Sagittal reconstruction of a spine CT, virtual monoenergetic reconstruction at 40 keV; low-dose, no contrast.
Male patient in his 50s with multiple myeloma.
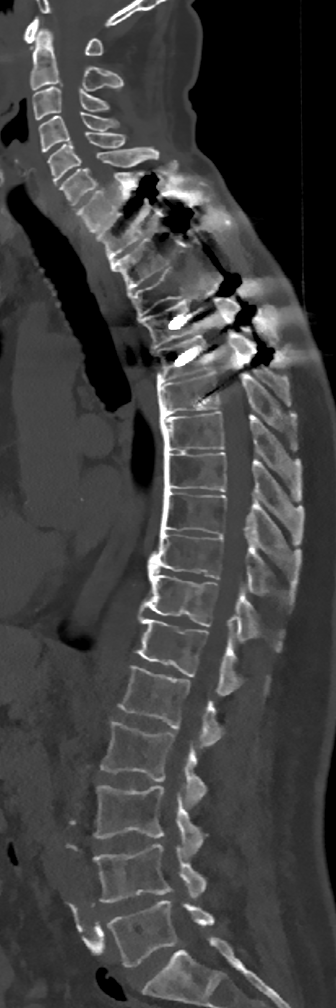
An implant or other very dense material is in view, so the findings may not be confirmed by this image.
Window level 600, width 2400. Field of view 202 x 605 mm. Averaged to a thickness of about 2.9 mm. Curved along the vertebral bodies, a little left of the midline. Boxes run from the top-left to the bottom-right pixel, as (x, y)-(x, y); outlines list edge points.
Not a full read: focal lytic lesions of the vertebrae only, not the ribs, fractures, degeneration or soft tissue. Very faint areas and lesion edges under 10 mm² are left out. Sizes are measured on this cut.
The image shows C1 to L5.
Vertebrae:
C1: (24, 17)-(103, 54)
C2: (30, 30)-(122, 90)
C3: (32, 86)-(109, 119)
C4: (39, 112)-(119, 151)
C5: (48, 132)-(125, 183)
C6: (60, 147)-(158, 205)
C7: (76, 164)-(176, 232)
T1: (97, 192)-(202, 264)
T2: (111, 221)-(227, 291)
T3: (128, 269)-(181, 318)
T4: (139, 299)-(247, 347)
T5: (156, 333)-(290, 404)
T6: (157, 374)-(295, 428)
T7: (161, 412)-(301, 500)
T8: (164, 452)-(303, 545)
T9: (161, 489)-(300, 587)
T10: (151, 531)-(293, 604)
T11: (144, 561)-(283, 650)
T12: (137, 618)-(241, 695)
L1: (118, 666)-(221, 745)
L2: (100, 721)-(205, 805)
L3: (94, 786)-(202, 858)
L4: (94, 845)-(205, 901)
L5: (107, 902)-(213, 966)
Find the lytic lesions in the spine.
[{"label": "lytic lesion", "size": "5 x 3 mm", "location": "(81, 176)-(88, 180)"},
{"label": "lytic lesion", "size": "25 x 13 mm", "location": "outline (169, 276) (171, 276) (175, 280) (178, 286) (179, 295) (167, 295) (163, 298) (157, 299) (150, 306) (145, 307) (143, 304) (145, 304) (147, 301) (143, 298) (143, 293) (159, 286)"},
{"label": "lytic lesion", "size": "14 x 9 mm", "location": "(175, 422)-(189, 445)"},
{"label": "lytic lesion", "size": "20 x 16 mm", "location": "outline (174, 457) (180, 457) (182, 459) (185, 457) (192, 458) (193, 461) (199, 466) (199, 472) (197, 476) (189, 480) (184, 479) (178, 484) (175, 484) (173, 481) (171, 481) (170, 465) (174, 461)"},
{"label": "lytic lesion", "size": "8 x 3 mm", "location": "(216, 465)-(221, 477)"},
{"label": "lytic lesion", "size": "20 x 11 mm", "location": "outline (175, 495) (179, 495) (185, 501) (184, 506) (186, 508) (186, 520) (182, 523) (179, 522) (177, 526) (171, 526) (167, 522) (169, 519) (170, 512) (174, 508) (173, 496)"},
{"label": "lytic lesion", "size": "8 x 6 mm", "location": "(214, 507)-(223, 519)"},
{"label": "lytic lesion", "size": "9 x 6 mm", "location": "(208, 548)-(218, 560)"},
{"label": "lytic lesion", "size": "7 x 4 mm", "location": "(163, 581)-(174, 588)"},
{"label": "lytic lesion", "size": "5 x 3 mm", "location": "(191, 647)-(197, 652)"},
{"label": "lytic lesion", "size": "5 x 3 mm", "location": "(145, 690)-(150, 697)"},
{"label": "lytic lesion", "size": "6 x 3 mm", "location": "(102, 864)-(111, 870)"},
{"label": "lytic lesion", "size": "10 x 5 mm", "location": "(150, 870)-(158, 885)"},
{"label": "lytic lesion", "size": "7 x 5 mm", "location": "(133, 924)-(141, 933)"},
{"label": "lytic lesion", "size": "12 x 6 mm", "location": "(158, 918)-(168, 936)"}]